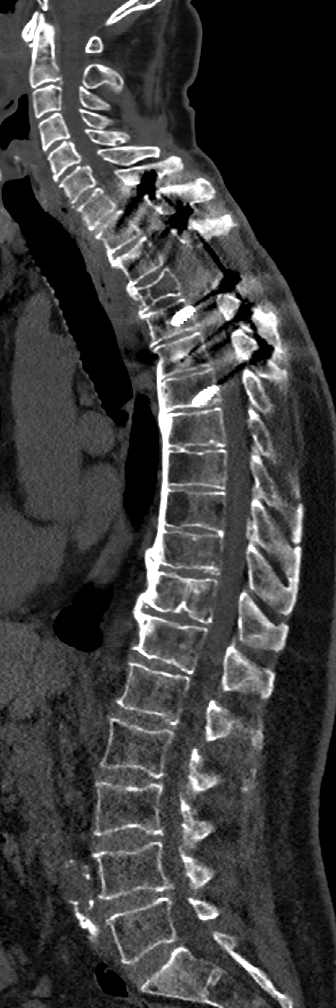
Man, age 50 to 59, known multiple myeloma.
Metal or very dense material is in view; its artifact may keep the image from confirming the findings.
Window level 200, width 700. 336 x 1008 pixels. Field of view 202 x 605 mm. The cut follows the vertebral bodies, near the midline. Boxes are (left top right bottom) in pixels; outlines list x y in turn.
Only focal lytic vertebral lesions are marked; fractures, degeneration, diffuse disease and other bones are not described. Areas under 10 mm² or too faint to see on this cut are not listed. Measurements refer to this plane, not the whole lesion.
Sagittal CT reformat of the spine, conventional reconstruction; low-dose, no contrast.
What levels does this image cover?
The image shows C1 to L5.
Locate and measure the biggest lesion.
21 by 14 mm focal osteolytic lesion, at (167 492 189 524).
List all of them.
- 15 by 6 mm focal osteolytic lesion, at (35 44 50 64).
- 5 by 3 mm focal osteolytic lesion, at (64 150 71 156).
- 5 by 3 mm focal osteolytic lesion, at (81 173 88 177).
- 18 by 12 mm focal osteolytic lesion, in 2 parts (size of the first), (151 275 176 298) and (140 290 146 295).
- 17 by 12 mm focal osteolytic lesion, at (170 419 190 443).
- 19 by 16 mm focal osteolytic lesion, at (169 453 195 481).
- 12 by 4 mm focal osteolytic lesion, at (217 454 223 472).
- 21 by 14 mm focal osteolytic lesion, at (167 492 189 524).
- 8 by 6 mm focal osteolytic lesion, at (214 503 223 515).
- 7 by 5 mm focal osteolytic lesion, at (212 542 219 552).
- 6 by 5 mm focal osteolytic lesion, in 2 parts (size of the first), (177 635 186 642) and (192 642 198 648).
- 10 by 9 mm focal osteolytic lesion, at (138 680 153 695).
- 10 by 8 mm focal osteolytic lesion, at (139 803 154 817).
- 14 by 8 mm focal osteolytic lesion, at (144 862 161 882).
- 8 by 5 mm focal osteolytic lesion, at (115 923 123 934).
- 6 by 3 mm focal osteolytic lesion, at (134 922 140 928).
- 13 by 8 mm focal osteolytic lesion, at (157 915 171 933).